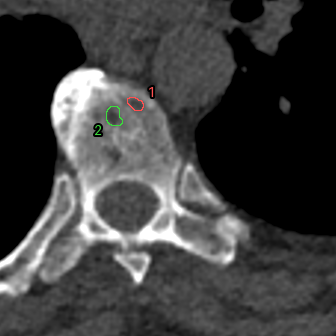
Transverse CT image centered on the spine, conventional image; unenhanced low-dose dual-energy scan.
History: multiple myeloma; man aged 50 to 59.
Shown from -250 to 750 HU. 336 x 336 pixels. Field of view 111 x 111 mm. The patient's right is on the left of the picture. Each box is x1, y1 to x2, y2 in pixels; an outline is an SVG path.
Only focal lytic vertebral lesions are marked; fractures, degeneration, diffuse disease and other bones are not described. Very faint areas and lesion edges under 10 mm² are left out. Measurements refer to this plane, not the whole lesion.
The slice lies in the thoracic spine.
Vertebra: x1=39 y1=69 x2=236 y2=281.
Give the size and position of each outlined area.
1. 5 mm focal osteolytic lesion, at x1=128 y1=98 x2=142 y2=109.
2. 6 mm focal osteolytic lesion, at x1=107 y1=107 x2=121 y2=124.